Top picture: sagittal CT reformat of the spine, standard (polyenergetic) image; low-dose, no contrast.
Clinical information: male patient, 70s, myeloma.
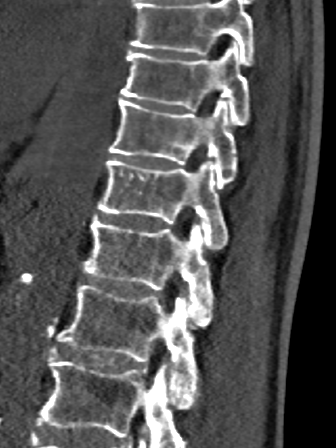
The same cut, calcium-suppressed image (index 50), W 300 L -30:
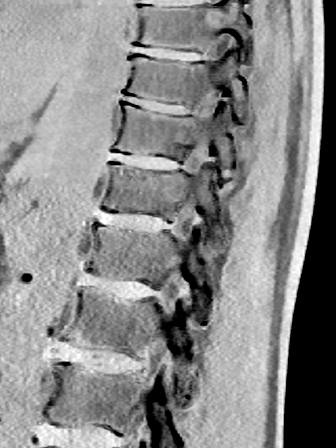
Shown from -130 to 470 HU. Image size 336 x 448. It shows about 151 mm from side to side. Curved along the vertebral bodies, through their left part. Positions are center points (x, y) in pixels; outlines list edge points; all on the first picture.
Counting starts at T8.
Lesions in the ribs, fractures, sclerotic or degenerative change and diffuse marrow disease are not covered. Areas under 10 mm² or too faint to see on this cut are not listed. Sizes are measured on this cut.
Levels shown: T8 to L2.
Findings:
Lytic lesion, 7 x 5 mm, at center (214, 18).
In all, one lytic lesion on this image.